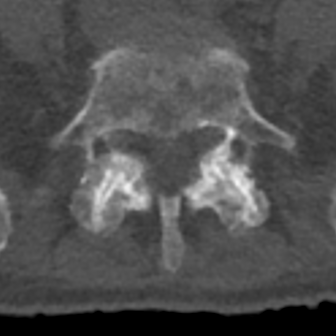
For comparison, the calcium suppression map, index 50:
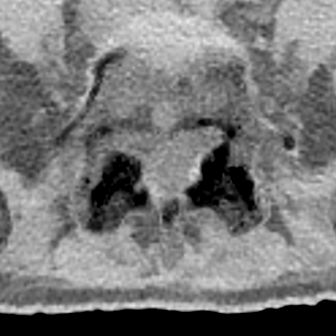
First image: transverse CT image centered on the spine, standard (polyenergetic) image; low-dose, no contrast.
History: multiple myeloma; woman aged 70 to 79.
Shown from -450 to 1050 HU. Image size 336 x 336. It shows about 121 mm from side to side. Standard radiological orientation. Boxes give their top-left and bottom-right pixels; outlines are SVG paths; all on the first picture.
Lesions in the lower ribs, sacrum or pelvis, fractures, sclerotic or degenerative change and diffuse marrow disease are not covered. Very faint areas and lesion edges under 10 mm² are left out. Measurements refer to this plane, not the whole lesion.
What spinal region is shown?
The slice lies in the lumbar spine.
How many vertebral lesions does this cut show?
Two focal osteolytic lesions.
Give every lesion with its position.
14 by 6 mm focal osteolytic lesion, outline M133 94H147L148 96L142 98L139 103L130 104L128 114L115 117L111 106L123 104L125 99Z.
11 by 9 mm focal osteolytic lesion, at x1=151 y1=100 x2=177 y2=130.